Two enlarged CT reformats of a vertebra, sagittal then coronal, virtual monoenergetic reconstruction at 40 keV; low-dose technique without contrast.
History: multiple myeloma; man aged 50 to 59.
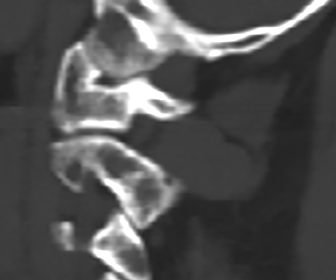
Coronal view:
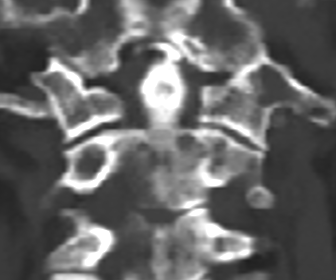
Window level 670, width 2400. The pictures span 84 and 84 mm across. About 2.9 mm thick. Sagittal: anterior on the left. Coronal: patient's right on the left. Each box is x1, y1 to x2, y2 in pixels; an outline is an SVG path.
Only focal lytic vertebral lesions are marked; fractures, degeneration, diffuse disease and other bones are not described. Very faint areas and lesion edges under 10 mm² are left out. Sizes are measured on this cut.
The pictures show the cervical spine.
The pictures are centered on C2. Also in view: C1 and C3.
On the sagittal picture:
Focal osteolytic lesion, 0.5 x 0.4 cm, at x1=66 y1=163 x2=80 y2=180. 0.8 x 0.5 cm focal osteolytic lesion, at x1=101 y1=151 x2=129 y2=176.
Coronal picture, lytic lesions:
Focal osteolytic lesion, 0.6 x 0.5 cm, at x1=78 y1=154 x2=100 y2=174. Focal osteolytic lesion, 0.5 x 0.3 cm, at x1=184 y1=137 x2=201 y2=150.
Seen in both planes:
Sagittal x1=101 y1=151 x2=129 y2=176 matches coronal x1=78 y1=154 x2=100 y2=174; AP 7 mm, transverse 6 mm, craniocaudal 6 mm.